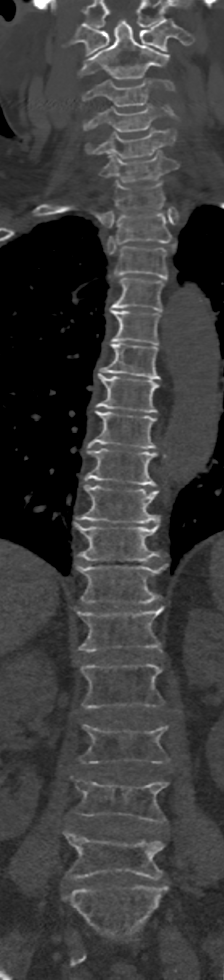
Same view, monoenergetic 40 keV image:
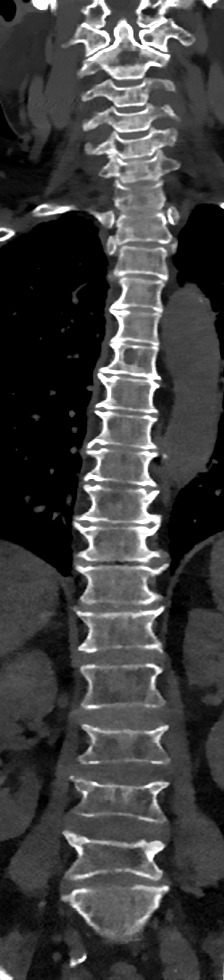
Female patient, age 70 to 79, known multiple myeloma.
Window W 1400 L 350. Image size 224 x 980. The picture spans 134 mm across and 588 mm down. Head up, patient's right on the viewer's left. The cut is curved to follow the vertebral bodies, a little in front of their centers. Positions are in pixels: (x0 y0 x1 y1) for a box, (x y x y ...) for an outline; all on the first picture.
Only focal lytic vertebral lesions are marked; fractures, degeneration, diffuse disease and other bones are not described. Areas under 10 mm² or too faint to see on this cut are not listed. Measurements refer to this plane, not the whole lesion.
Top picture: spine CT, coronal reformat, conventional reconstruction; low-dose technique without contrast.
Levels shown: C1 to L5.
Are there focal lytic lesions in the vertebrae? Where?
25 x 10 mm focal osteolytic lesion, outline (137 47 139 54 146 58 148 57 148 61 124 65 109 64 115 64 119 62 117 56 123 49 128 51 134 51); about 30 HU inside. 5 x 3 mm focal osteolytic lesion, at (116 91 124 95). 8 x 5 mm focal osteolytic lesion, at (114 140 125 151). Focal osteolytic lesion, 4 x 3 mm, at (119 166 125 171). 9 x 5 mm focal osteolytic lesion, at (148 285 156 298). Focal osteolytic lesion, 17 x 10 mm, outline (129 348 134 349 137 355 146 354 148 365 145 368 139 366 137 360 135 360 133 363 126 363 124 361 124 352 126 349); about 50 HU inside. 8 x 4 mm focal osteolytic lesion, at (115 389 121 401). Focal osteolytic lesion, 8 x 7 mm, at (108 418 119 429). Focal osteolytic lesion, 16 x 8 mm, at (98 495 123 509); about 40 HU inside. 4 x 3 mm focal osteolytic lesion, at (110 626 116 631). Focal osteolytic lesion, 8 x 5 mm, at (135 747 143 758). 16 x 9 mm focal osteolytic lesion, at (137 789 152 815); about -10 HU inside. 12 x 9 mm focal osteolytic lesion, at (127 848 142 866); about -20 HU inside.
In all, 13 focal osteolytic lesions on this image. Largest: 25 x 10 mm.